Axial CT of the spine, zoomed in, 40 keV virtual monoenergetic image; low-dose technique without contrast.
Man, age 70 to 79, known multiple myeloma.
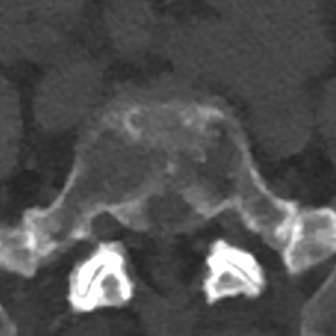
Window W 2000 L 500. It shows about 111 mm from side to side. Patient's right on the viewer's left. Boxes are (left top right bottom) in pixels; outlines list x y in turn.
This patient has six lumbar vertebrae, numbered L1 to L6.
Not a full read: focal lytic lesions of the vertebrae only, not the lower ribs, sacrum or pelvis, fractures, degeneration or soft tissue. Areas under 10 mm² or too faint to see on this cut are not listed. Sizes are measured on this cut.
Lumbar spine.
The vertebra's cross-section is at (26 108 294 311).
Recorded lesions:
1.5 x 1.2 cm focal lytic lesion, outline (168 190 181 194 190 206 190 212 183 222 163 222 160 230 153 222 147 221 147 201 152 195 163 196). 1.0 x 0.6 cm focal lytic lesion, outline (213 168 219 175 232 181 232 188 225 197 215 191 212 182).
In all, two focal lytic lesions on this image. The largest measures 1.5 x 1.2 cm.